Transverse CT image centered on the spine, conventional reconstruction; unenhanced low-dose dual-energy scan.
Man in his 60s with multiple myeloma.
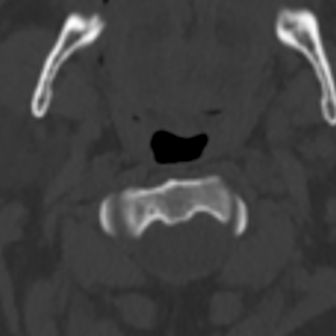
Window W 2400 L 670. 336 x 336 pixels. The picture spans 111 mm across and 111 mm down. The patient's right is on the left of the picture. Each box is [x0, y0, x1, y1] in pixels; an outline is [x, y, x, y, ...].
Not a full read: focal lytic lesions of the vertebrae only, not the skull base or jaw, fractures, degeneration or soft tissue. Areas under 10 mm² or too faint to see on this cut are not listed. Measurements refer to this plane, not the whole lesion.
Levels in the slice: C1 and C2.
Vertebra: [118, 176, 231, 237].
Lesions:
No lytic lesion was outlined on this cut.